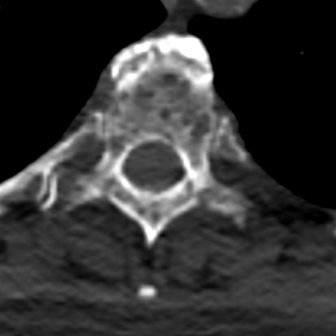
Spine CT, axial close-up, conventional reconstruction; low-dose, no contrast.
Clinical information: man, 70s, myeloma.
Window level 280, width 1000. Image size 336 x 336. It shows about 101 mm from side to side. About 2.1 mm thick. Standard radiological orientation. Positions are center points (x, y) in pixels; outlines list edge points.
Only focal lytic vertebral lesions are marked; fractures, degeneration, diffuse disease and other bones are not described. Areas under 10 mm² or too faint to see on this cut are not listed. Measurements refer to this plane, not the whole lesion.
The slice lies in the thoracic spine.
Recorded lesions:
Osteolytic lesion, 6 by 5 mm, at center (143, 96).
Osteolytic lesion, 8 by 4 mm, at center (172, 83).
Osteolytic lesion, 8 by 5 mm, at center (199, 128).